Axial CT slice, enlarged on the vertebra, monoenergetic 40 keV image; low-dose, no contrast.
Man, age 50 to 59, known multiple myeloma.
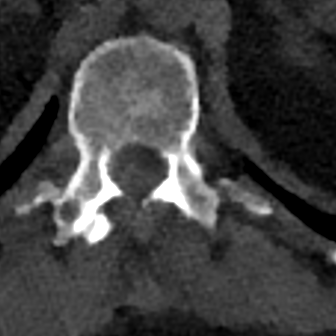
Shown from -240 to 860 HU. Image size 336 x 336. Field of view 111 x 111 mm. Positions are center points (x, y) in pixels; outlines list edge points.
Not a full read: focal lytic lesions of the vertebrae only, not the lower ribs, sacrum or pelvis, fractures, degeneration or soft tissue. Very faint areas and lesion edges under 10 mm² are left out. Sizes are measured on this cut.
Region: thoracic and lumbar spine.
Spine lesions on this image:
| Label | Size on this cut | Position |
|---|---|---|
| lytic lesion | 5 mm | center (68, 209) |